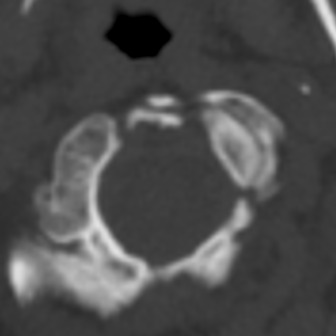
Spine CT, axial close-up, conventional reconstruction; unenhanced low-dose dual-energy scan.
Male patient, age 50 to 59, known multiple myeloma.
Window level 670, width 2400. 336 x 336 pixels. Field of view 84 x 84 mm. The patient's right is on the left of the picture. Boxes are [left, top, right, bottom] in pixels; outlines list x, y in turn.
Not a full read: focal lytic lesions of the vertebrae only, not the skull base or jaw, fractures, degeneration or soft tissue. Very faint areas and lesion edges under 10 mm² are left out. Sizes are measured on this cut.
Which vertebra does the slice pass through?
Level: C1.
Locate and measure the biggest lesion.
No focal lytic lesion is marked on this image.